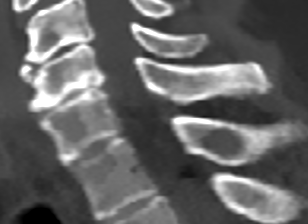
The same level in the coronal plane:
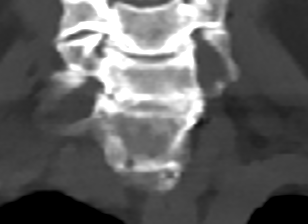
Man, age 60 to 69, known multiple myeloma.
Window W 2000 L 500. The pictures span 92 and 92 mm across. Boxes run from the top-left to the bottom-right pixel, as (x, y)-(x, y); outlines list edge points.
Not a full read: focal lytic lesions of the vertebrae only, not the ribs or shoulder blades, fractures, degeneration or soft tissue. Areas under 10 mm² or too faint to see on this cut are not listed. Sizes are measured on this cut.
Sagittal and coronal CT close-ups of one vertebra, 40 keV virtual monoenergetic image; unenhanced low-dose dual-energy scan.
The pictures show the cervical and thoracic spine.
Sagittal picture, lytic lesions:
| Finding | Size | Location |
|---|---|---|
| focal lytic lesion | 7 by 5 mm | (38, 30)-(57, 50) |
| focal lytic lesion | 11 by 8 mm | outline (71, 110) (78, 112) (78, 120) (87, 131) (87, 134) (77, 141) (70, 141) (62, 130) (54, 128) (55, 117) |
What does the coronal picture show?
| Finding | Size | Location |
|---|---|---|
| focal lytic lesion | 21 by 15 mm | outline (118, 114) (135, 122) (149, 123) (150, 134) (163, 134) (167, 137) (167, 149) (153, 157) (138, 153) (128, 168) (128, 151) (117, 131) (117, 125) (104, 121) (105, 118) (112, 118) |
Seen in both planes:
Sagittal (54, 110)-(87, 141) matches coronal (104, 114)-(167, 168); AP 10 mm, transverse 19 mm, craniocaudal 16 mm.